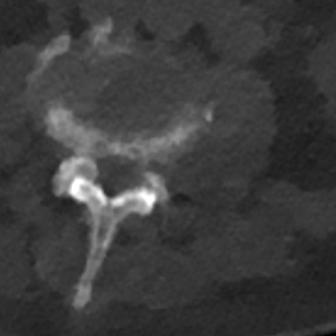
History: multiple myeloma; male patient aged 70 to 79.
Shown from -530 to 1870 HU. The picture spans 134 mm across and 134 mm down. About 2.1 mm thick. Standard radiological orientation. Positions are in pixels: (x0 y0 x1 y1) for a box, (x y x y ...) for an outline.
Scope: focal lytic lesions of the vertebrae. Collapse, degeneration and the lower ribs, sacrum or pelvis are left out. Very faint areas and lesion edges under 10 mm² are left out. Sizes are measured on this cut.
Axial CT of the spine, zoomed in, virtual monoenergetic reconstruction at 40 keV; low-dose technique without contrast.
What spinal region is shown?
The slice lies in the lumbar spine.
The vertebra's cross-section is at (45 108 203 305).
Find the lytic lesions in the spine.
No lytic lesion is recorded on this cut.